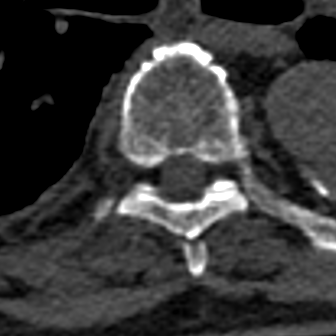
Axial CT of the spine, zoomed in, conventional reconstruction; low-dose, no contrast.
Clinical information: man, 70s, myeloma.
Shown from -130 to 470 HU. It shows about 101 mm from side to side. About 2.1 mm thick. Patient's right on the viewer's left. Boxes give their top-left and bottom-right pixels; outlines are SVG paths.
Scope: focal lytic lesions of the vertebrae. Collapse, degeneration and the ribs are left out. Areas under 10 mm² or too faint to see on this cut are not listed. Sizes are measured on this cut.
Thoracic spine.
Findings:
No lytic lesion was outlined on this cut.